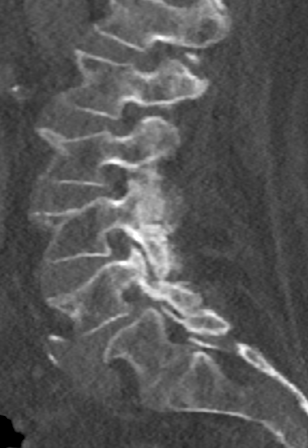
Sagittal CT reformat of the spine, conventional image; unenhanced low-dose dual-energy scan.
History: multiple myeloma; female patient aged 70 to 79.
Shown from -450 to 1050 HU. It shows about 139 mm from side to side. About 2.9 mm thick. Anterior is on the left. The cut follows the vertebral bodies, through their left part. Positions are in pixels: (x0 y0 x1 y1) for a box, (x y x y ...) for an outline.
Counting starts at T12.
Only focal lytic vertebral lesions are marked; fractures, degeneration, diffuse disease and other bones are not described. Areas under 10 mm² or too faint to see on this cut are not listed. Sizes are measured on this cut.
Vertebrae in view: T12 to L5.
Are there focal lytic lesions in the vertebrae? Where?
[{"label": "osteolytic lesion", "size": "21 by 14 mm", "location": "(63 209 95 247)", "density": "mean about 10 HU"},
{"label": "osteolytic lesion", "size": "10 by 7 mm", "location": "(90 285 106 307)", "density": "mean about 0 HU"}]